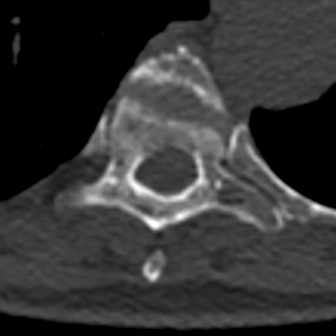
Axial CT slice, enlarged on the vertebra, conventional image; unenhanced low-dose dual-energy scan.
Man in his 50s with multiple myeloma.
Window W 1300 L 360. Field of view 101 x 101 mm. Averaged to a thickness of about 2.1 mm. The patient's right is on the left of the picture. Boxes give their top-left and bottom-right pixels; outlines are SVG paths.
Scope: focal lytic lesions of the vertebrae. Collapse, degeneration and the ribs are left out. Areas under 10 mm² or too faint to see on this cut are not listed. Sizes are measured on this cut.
Thoracic spine.
The slice cuts parts of T4 and T5.
The vertebra's cross-section is at x1=57 y1=97 x2=281 y2=232.
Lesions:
14 by 6 mm osteolytic lesion, outline M164 60L172 63L187 60L198 68L201 82L198 84L190 80L188 75L175 73L172 69L163 71L159 65Z.
In all, one osteolytic lesion on this image.